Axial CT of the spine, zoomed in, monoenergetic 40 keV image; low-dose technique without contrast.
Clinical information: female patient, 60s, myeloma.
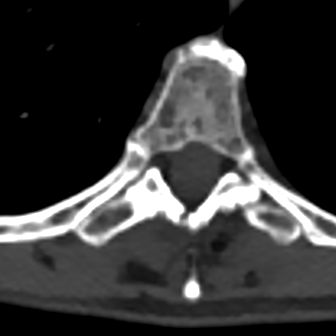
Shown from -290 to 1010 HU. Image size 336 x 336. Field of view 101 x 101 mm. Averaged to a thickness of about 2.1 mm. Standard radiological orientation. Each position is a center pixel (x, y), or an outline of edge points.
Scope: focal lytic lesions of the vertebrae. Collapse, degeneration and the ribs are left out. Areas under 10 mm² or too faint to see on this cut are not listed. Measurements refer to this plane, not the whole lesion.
The slice lies in the thoracic spine.
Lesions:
[{"label": "osteolytic lesion", "size": "12 x 5 mm", "location": "seen as 2 separate areas, of which the first was measured, center (169, 109) and center (193, 73)"}]